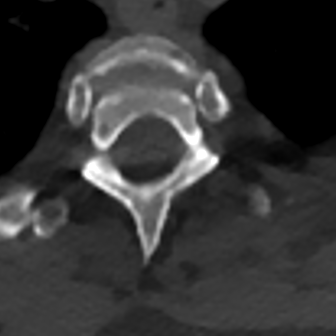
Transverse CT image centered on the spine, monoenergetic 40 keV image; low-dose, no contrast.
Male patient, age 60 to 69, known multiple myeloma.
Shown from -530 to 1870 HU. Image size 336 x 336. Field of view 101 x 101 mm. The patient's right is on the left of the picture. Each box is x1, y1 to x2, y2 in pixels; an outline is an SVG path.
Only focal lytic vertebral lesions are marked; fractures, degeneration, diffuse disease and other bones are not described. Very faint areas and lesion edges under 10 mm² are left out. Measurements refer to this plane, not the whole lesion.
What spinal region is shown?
Thoracic spine.
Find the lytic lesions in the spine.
No lytic lesion is recorded on this cut.